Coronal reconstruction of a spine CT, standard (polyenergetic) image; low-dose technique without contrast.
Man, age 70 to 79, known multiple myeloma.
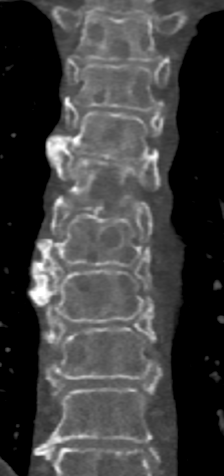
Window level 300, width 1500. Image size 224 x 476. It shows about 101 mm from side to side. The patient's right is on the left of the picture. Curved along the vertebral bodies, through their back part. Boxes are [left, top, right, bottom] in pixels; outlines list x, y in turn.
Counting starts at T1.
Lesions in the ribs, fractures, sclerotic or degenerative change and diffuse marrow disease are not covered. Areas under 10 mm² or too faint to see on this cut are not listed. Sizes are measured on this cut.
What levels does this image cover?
Vertebrae in view: T1 to T10.
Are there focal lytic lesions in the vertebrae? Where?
8 x 6 mm focal osteolytic lesion, at [88, 25, 101, 40].
9 x 7 mm focal osteolytic lesion, at [112, 41, 129, 56].
8 x 5 mm focal osteolytic lesion, at [139, 33, 149, 49].
6 x 4 mm focal osteolytic lesion, at [94, 90, 103, 102].
7 x 4 mm focal osteolytic lesion, at [113, 71, 127, 80].
14 x 7 mm focal osteolytic lesion, at [133, 76, 149, 106].
12 x 7 mm focal osteolytic lesion, at [103, 120, 122, 138].
8 x 6 mm focal osteolytic lesion, at [122, 177, 136, 193].
14 x 9 mm focal osteolytic lesion, at [89, 227, 119, 247].
4 x 3 mm focal osteolytic lesion, at [126, 250, 133, 257].
8 x 5 mm focal osteolytic lesion, at [75, 277, 90, 291].
17 x 6 mm focal osteolytic lesion, at [120, 275, 136, 310].
15 x 9 mm focal osteolytic lesion, at [67, 334, 86, 364].
8 x 5 mm focal osteolytic lesion, at [126, 364, 141, 374].
Partly shown focal osteolytic lesion, at [61, 454, 86, 475].
Partly shown focal osteolytic lesion, at [96, 453, 145, 475].